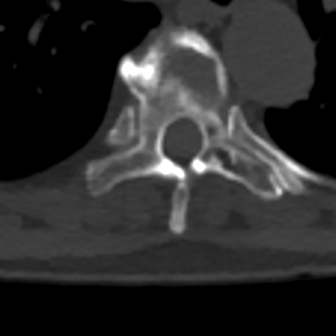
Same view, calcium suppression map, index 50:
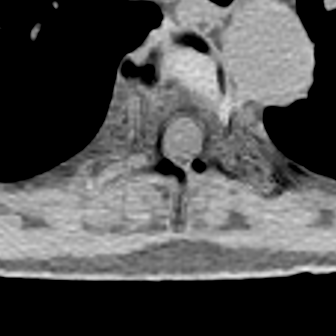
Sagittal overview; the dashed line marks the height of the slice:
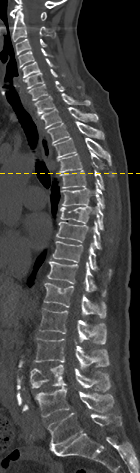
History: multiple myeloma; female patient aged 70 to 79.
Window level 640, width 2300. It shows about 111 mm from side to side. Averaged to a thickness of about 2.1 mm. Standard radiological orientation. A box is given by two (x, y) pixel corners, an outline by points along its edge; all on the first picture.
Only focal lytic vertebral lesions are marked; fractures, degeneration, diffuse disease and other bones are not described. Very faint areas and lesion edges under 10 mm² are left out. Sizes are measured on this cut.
First image: transverse CT image centered on the spine, 40 keV virtual monoenergetic image; unenhanced low-dose dual-energy scan.
Levels in the slice: T5 and T6.
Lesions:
Osteolytic lesion, 8 x 3 mm, at (217, 150)-(233, 170).
Total: one osteolytic lesion.